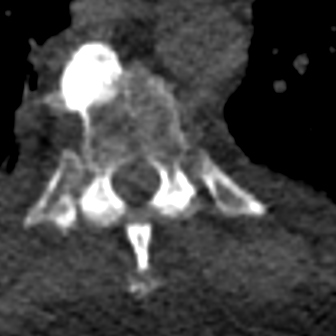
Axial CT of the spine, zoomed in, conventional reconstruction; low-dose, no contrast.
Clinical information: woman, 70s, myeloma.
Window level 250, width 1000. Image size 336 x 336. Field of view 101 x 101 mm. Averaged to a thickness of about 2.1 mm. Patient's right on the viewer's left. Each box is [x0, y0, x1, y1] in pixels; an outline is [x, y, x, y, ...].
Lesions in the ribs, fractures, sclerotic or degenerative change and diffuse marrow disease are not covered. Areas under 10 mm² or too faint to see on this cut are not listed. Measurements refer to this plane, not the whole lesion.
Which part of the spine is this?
The slice lies in the thoracic spine.
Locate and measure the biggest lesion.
13 mm focal lytic lesion, at [92, 107, 134, 137]; about 50 HU inside.
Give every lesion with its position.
13 mm focal lytic lesion, at [92, 107, 134, 137]; about 50 HU inside.
5 mm focal lytic lesion, at [167, 143, 182, 154].